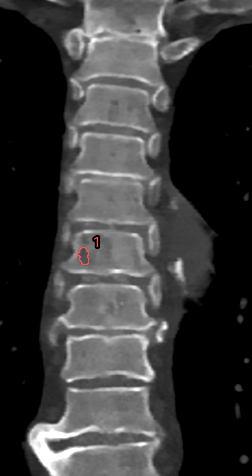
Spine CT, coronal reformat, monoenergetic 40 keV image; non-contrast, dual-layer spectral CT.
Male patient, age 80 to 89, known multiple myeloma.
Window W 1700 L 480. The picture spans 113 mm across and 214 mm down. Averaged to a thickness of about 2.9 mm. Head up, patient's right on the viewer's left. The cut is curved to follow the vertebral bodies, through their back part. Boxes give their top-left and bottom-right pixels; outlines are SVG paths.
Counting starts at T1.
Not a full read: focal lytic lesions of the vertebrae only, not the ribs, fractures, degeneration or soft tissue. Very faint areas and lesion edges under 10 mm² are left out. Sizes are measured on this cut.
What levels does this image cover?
Vertebrae in view: T1 to T10.
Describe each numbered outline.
1. 0.7 x 0.4 cm lytic lesion, at x1=78 y1=248 x2=87 y2=263.